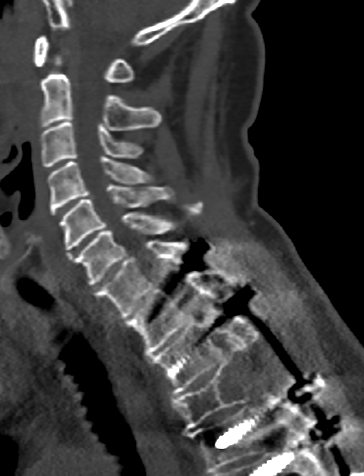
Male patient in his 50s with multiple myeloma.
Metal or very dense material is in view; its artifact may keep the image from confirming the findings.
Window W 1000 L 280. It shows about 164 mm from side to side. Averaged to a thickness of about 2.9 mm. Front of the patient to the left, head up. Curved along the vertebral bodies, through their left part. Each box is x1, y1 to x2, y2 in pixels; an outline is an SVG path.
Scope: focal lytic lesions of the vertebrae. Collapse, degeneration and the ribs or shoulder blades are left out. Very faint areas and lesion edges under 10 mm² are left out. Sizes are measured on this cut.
Sagittal reconstruction of a spine CT, conventional image; unenhanced low-dose dual-energy scan.
The image shows C1 to T5.
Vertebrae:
C1: x1=33 y1=36 x2=132 y2=81; C2: x1=40 y1=74 x2=160 y2=130; C3: x1=40 y1=123 x2=141 y2=166; C4: x1=48 y1=157 x2=150 y2=212; C5: x1=59 y1=185 x2=171 y2=249; C6: x1=68 y1=205 x2=199 y2=284; C7: x1=96 y1=241 x2=186 y2=316; T1: x1=127 y1=272 x2=240 y2=354; T2: x1=153 y1=313 x2=259 y2=392; T3: x1=174 y1=364 x2=243 y2=428; T4: x1=190 y1=396 x2=312 y2=470; T5: x1=214 y1=443 x2=329 y2=475
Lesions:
4 x 3 mm focal lytic lesion, at x1=118 y1=115 x2=125 y2=123. 15 x 10 mm focal lytic lesion, seen as 2 separate areas, of which the first was measured, x1=189 y1=393 x2=216 y2=420 and x1=219 y1=374 x2=242 y2=402.
In all, two focal lytic lesions on this image. Largest: 15 x 10 mm.